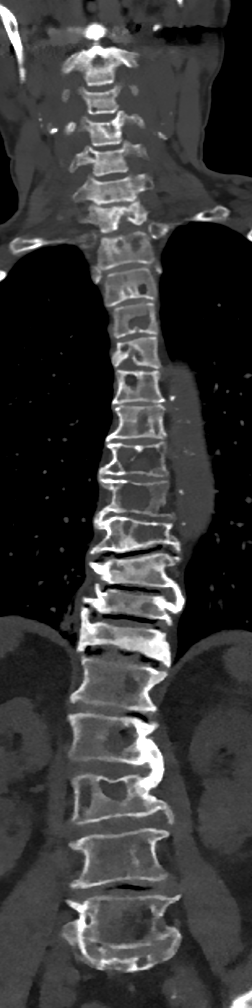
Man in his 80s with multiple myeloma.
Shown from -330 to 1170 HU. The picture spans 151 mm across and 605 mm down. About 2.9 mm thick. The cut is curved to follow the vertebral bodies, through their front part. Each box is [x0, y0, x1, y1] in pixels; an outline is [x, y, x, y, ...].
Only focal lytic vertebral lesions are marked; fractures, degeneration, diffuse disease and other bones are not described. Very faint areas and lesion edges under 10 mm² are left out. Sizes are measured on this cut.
Coronal reconstruction of a spine CT, monoenergetic 40 keV image; low-dose technique without contrast.
The image shows C1 to L5.
Spine lesions on this image:
- Osteolytic lesion, 8 x 6 mm, at [92, 55, 103, 65].
- Osteolytic lesion, 7 x 5 mm, at [104, 125, 114, 133].
- Osteolytic lesion, 4 x 3 mm, at [120, 215, 126, 219].
- Osteolytic lesion, 4 x 3 mm, at [117, 240, 122, 246].
- Osteolytic lesion, 10 x 6 mm, at [131, 237, 140, 250].
- Osteolytic lesion, 6 x 5 mm, at [138, 284, 146, 293].
- Osteolytic lesion, 14 x 9 mm, at [128, 313, 150, 328].
- Osteolytic lesion, 8 x 5 mm, seen as 2 separate areas, of which the first was measured, [131, 351, 142, 360] and [121, 344, 127, 350].
- Osteolytic lesion, 9 x 8 mm, at [125, 374, 138, 387].
- Osteolytic lesion, 16 x 11 mm, at [138, 413, 158, 433].
- Osteolytic lesion, 28 x 15 mm, seen as 2 separate areas, of which the first was measured, outline [121, 447, 131, 448, 136, 452, 140, 452, 146, 448, 155, 448, 158, 451, 161, 449, 159, 458, 160, 464, 148, 471, 137, 469, 126, 470, 117, 458, 117, 449] and [109, 465, 118, 471].
- Osteolytic lesion, 22 x 16 mm, outline [127, 483, 137, 486, 144, 486, 149, 491, 151, 497, 149, 503, 144, 509, 125, 509, 122, 507, 119, 500, 120, 496, 116, 492].
- Osteolytic lesion, 7 x 5 mm, at [159, 506, 168, 513].
- Osteolytic lesion, 9 x 6 mm, at [106, 536, 119, 545].
- Osteolytic lesion, 20 x 11 mm, seen as 2 separate areas, of which the first was measured, [133, 524, 165, 541] and [122, 521, 131, 534].
- Osteolytic lesion, 8 x 3 mm, at [111, 564, 123, 570].
- Osteolytic lesion, 5 x 3 mm, at [109, 599, 116, 603].
- Osteolytic lesion, 7 x 5 mm, at [103, 629, 112, 638].
- Osteolytic lesion, 11 x 8 mm, at [125, 676, 138, 692].
- Osteolytic lesion, 22 x 14 mm, at [104, 727, 136, 754].
- Osteolytic lesion, 19 x 7 mm, at [78, 785, 90, 815].
- Osteolytic lesion, 19 x 12 mm, at [99, 781, 126, 801].
- Osteolytic lesion, 16 x 7 mm, at [140, 842, 152, 868].
- Osteolytic lesion, 21 x 18 mm, seen as 2 separate areas, of which the first was measured, outline [142, 906, 150, 910, 152, 917, 147, 923, 149, 926, 147, 929, 147, 933, 142, 938, 136, 939, 133, 927, 130, 926, 125, 928, 125, 925, 127, 925, 128, 922, 122, 919, 122, 916, 134, 916, 136, 918, 135, 920, 139, 922, 140, 907] and [155, 917, 165, 931].